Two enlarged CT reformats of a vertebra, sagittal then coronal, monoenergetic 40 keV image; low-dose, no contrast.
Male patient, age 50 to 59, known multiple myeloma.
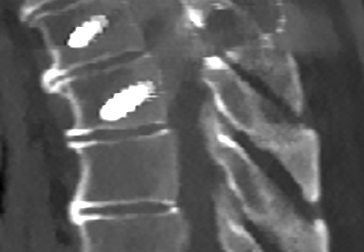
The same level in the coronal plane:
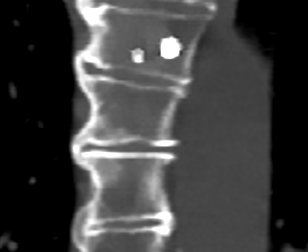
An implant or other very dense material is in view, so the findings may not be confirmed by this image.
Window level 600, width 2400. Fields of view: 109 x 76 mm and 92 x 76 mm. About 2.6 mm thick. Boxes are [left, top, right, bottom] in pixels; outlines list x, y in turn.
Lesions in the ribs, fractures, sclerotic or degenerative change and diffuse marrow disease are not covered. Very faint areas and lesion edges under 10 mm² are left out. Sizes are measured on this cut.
Region: thoracic spine.
Centered on T6. Also in view: T5, T7 and T8.
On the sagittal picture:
No lytic lesion is recorded on this cut.
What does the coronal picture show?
11 mm focal lytic lesion, at [102, 181, 134, 213].
Partly shown focal lytic lesion, at [97, 232, 143, 251].